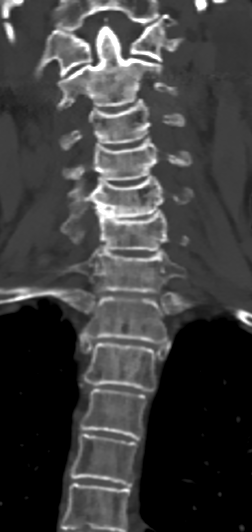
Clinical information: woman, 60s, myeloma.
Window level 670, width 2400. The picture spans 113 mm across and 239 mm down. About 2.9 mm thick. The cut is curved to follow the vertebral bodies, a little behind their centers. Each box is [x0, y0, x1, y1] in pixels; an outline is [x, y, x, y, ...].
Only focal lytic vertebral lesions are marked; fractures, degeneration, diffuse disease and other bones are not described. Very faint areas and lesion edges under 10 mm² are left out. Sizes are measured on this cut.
Spine CT, coronal reformat, virtual monoenergetic reconstruction at 40 keV; low-dose, no contrast.
Vertebrae in view: C1 to T5.
Lesions:
7 x 4 mm lytic lesion, at [93, 115, 105, 126]. 8 x 6 mm lytic lesion, at [126, 111, 141, 127]. Lytic lesion, 10 x 5 mm, at [139, 185, 155, 203]. Lytic lesion, 6 x 4 mm, at [147, 222, 159, 232]. 8 x 4 mm lytic lesion, at [92, 362, 101, 378]. Lytic lesion, 7 x 3 mm, at [143, 367, 149, 382]. 15 x 6 mm lytic lesion, outline [87, 441, 92, 442, 90, 463, 86, 466, 85, 471, 77, 471, 76, 468]. 8 x 4 mm lytic lesion, at [74, 506, 88, 520].
In all, eight lytic lesions on this image. Largest: 15 x 6 mm.